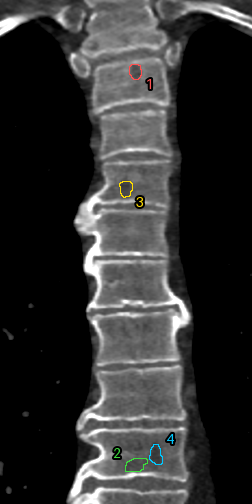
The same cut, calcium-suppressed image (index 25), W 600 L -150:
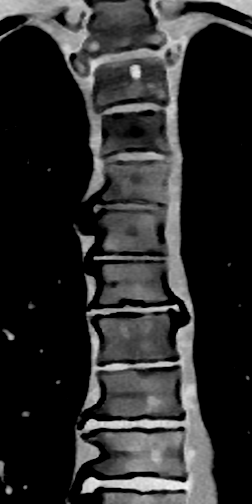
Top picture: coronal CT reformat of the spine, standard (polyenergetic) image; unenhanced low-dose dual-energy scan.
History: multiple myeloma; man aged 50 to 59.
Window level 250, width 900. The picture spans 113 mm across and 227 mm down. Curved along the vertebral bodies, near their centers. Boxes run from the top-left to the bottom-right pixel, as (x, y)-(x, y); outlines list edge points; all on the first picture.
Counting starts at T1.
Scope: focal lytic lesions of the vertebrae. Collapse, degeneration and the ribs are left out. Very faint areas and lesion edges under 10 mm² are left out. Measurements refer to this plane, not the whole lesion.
Vertebrae in view: T1 to T10.
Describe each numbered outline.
1. 6 mm osteolytic lesion, at (130, 65)-(140, 78).
2. 10 mm osteolytic lesion, at (126, 459)-(146, 470).
3. 7 mm osteolytic lesion, at (120, 182)-(131, 196).
4. 9 mm osteolytic lesion, at (150, 445)-(161, 463).